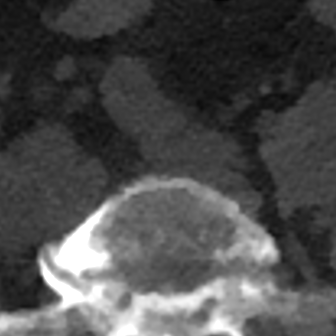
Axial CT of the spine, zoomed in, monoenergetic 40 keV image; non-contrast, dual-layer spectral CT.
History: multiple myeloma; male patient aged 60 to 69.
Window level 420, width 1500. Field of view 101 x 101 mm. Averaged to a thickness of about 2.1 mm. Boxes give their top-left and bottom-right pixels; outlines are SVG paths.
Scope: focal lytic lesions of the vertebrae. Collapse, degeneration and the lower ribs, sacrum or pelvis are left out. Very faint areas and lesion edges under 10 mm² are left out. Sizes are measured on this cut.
Lumbar spine.
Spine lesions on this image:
No lytic lesion is recorded on this cut.